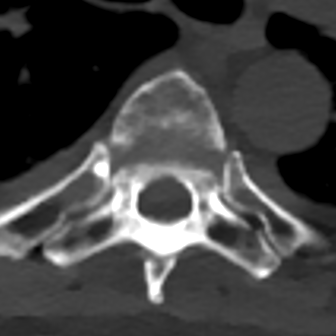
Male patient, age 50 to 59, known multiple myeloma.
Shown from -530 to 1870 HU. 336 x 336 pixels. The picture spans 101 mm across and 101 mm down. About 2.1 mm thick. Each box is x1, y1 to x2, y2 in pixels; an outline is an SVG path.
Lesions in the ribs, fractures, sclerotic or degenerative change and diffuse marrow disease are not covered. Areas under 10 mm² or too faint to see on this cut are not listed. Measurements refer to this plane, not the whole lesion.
Spine CT, axial close-up, 40 keV virtual monoenergetic image; low-dose, no contrast.
Region: thoracic spine.
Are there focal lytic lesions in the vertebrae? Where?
1.1 x 0.6 cm lytic lesion, in 2 parts (size of the first), outline M171 82L187 88L188 98L194 102L193 109H187L181 103L167 98L172 91L165 86Z and x1=140 y1=95 x2=156 y2=115.
Total: one lytic lesion.